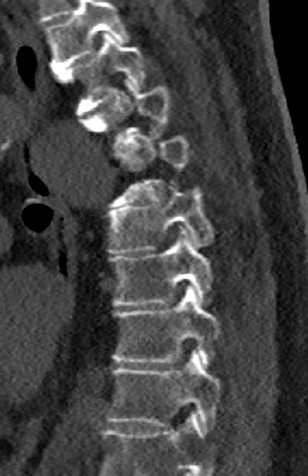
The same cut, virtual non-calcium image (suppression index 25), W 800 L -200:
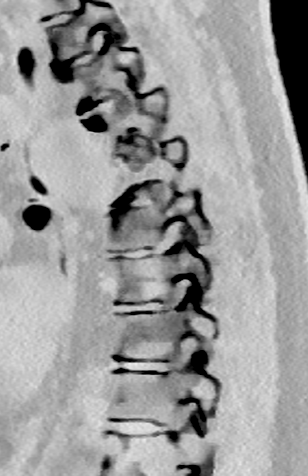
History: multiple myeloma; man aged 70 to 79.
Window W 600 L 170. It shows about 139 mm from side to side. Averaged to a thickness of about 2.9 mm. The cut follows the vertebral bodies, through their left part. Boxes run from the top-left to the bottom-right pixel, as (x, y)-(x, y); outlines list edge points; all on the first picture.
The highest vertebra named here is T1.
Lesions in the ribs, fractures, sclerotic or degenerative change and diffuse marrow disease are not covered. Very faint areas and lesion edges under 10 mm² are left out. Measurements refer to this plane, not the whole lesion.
First image: sagittal CT reformat of the spine, monoenergetic 120 keV image; non-contrast, dual-layer spectral CT.
Vertebrae in view: T1 to T10.
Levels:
T1: (38, 0)-(69, 20)
T2: (46, 0)-(128, 71)
T3: (56, 35)-(144, 114)
T4: (81, 82)-(169, 149)
T5: (111, 137)-(186, 205)
T6: (108, 188)-(212, 251)
T7: (110, 229)-(212, 304)
T8: (113, 286)-(219, 364)
T9: (109, 351)-(221, 431)
T10: (98, 414)-(212, 475)
Findings:
[{"label": "focal lytic lesion", "size": "8 x 6 mm", "location": "(73, 27)-(86, 43)"},
{"label": "focal lytic lesion", "size": "19 x 12 mm", "location": "(135, 258)-(167, 298)"},
{"label": "focal lytic lesion", "size": "21 x 6 mm", "location": "(125, 344)-(170, 357)"},
{"label": "focal lytic lesion", "size": "partly shown", "location": "outline (191, 435) (199, 442) (197, 460) (178, 462) (173, 468) (173, 475) (148, 475) (142, 472) (137, 461) (126, 468) (124, 475) (117, 475) (113, 468) (116, 462) (109, 450) (109, 439) (112, 436) (121, 443) (122, 451) (126, 453) (131, 446) (131, 439) (162, 436) (166, 442) (177, 446)"}]